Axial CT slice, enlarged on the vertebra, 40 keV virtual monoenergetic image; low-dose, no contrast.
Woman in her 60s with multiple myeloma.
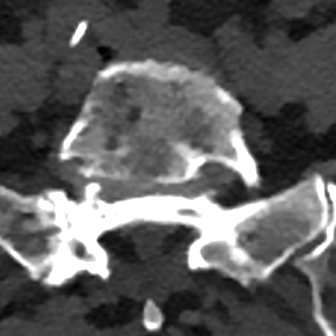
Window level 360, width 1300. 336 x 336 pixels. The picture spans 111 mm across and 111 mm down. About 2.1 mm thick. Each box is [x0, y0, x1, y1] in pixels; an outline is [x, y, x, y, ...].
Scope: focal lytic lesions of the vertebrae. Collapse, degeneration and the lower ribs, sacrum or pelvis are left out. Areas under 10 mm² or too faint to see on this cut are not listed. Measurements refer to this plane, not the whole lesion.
Region: lumbar spine.
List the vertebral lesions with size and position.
| Finding | Size | Location |
|---|---|---|
| focal osteolytic lesion | 0.5 x 0.5 cm | [105, 136, 119, 150] |
| focal osteolytic lesion | 1.0 x 0.6 cm | in 2 parts (size of the first), outline [123, 81, 135, 87, 127, 88, 125, 90, 127, 96, 115, 105, 109, 99, 109, 95, 114, 92, 115, 83] and [126, 106, 140, 122] |
| focal osteolytic lesion | 1.6 x 1.1 cm | outline [198, 107, 202, 113, 200, 122, 211, 125, 208, 134, 200, 133, 196, 138, 199, 142, 211, 146, 211, 151, 208, 153, 204, 152, 201, 147, 192, 146, 191, 140, 180, 137, 177, 131, 178, 127, 185, 125, 186, 118] |